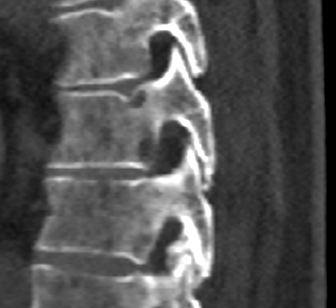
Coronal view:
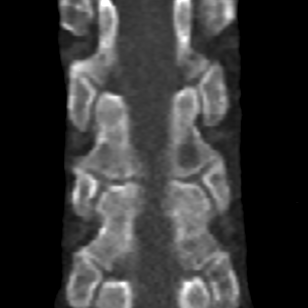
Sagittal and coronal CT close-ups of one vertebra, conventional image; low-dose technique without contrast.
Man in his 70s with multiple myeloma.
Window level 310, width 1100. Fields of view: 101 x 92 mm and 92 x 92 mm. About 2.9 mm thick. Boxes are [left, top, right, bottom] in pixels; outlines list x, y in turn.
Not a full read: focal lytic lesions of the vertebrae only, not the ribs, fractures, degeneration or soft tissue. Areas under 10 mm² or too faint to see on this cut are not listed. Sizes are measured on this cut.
Thoracic spine.
Centered on T7. Neighbors in view: T6, T8 and T9.
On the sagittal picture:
6 mm focal osteolytic lesion, at [100, 127, 109, 145].
5 mm focal osteolytic lesion, at [130, 93, 145, 107].
6 mm focal osteolytic lesion, at [139, 137, 151, 157].
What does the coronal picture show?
- 7 mm focal osteolytic lesion, at [180, 144, 196, 165].
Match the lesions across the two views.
Sagittal [139, 137, 151, 157] matches coronal [180, 144, 196, 165]; AP 4 mm, transverse 5 mm, craniocaudal 6 mm.